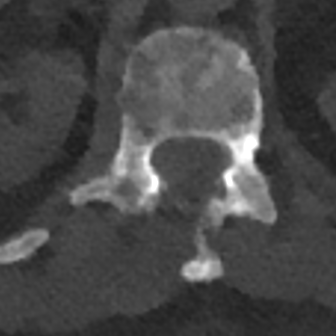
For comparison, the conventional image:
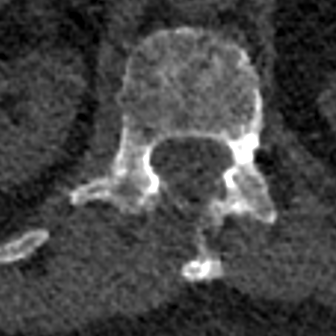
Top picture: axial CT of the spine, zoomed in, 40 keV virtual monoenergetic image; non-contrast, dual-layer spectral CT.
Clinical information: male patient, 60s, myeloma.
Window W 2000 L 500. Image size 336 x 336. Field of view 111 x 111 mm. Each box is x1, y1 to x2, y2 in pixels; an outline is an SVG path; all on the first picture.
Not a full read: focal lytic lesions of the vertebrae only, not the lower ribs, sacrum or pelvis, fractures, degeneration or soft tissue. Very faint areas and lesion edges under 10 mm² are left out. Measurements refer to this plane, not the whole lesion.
Thoracic and lumbar spine.
Recorded lesions:
- 0.6 x 0.4 cm osteolytic lesion, at x1=123 y1=91 x2=134 y2=108.
- 0.7 x 0.5 cm osteolytic lesion, at x1=233 y1=96 x2=248 y2=115.